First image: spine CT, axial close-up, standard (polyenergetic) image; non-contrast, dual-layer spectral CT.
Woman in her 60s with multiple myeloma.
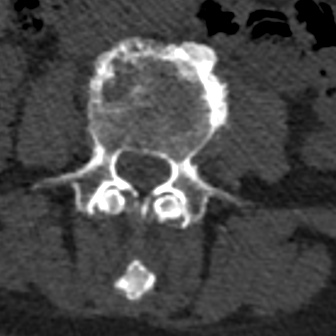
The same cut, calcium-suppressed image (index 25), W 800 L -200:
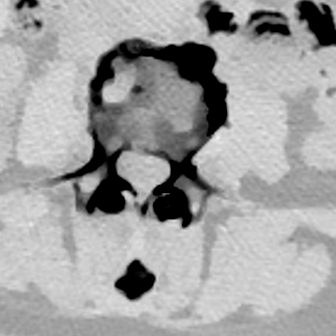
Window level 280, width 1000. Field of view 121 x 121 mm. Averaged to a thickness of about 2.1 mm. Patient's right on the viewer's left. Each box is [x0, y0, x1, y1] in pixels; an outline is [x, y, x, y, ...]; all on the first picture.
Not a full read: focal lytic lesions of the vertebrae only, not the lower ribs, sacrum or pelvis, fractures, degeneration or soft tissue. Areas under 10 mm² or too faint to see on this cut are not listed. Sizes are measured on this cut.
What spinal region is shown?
Lumbar spine.
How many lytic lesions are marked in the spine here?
One focal lytic lesion.
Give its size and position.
- Focal lytic lesion, 15 x 8 mm, at [102, 66, 133, 101].